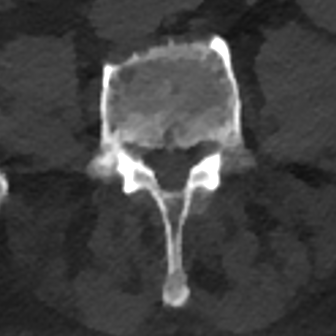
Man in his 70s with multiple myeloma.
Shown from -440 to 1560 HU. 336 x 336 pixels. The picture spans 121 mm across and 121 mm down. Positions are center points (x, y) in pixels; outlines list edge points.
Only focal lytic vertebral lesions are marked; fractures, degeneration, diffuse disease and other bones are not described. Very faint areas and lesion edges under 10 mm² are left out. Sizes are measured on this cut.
Axial CT slice, enlarged on the vertebra, monoenergetic 40 keV image; unenhanced low-dose dual-energy scan.
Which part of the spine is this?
Region: lumbar spine.
Level: L4.
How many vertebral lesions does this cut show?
Two focal lytic lesions.
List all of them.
- Focal lytic lesion, 6 mm, at center (127, 75).
- Focal lytic lesion, 5 mm, at center (168, 135).